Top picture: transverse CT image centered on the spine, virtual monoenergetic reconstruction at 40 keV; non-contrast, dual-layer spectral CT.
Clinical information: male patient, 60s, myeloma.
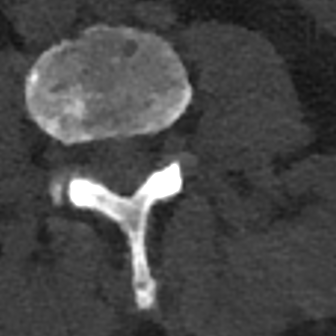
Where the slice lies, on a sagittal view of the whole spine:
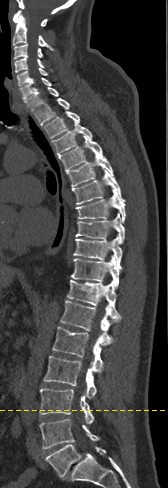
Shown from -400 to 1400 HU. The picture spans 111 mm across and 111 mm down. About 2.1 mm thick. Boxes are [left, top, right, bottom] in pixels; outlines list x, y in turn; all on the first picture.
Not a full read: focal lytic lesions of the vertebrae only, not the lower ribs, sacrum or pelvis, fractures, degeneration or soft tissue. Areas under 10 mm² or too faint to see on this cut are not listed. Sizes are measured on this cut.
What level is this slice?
Level: L3.
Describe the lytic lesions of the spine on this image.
- 6 by 5 mm focal lytic lesion, at [123, 39, 137, 56].